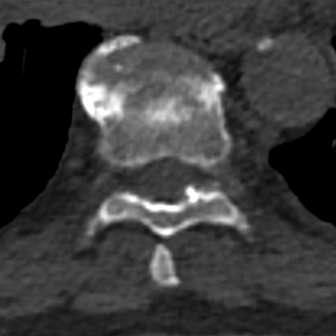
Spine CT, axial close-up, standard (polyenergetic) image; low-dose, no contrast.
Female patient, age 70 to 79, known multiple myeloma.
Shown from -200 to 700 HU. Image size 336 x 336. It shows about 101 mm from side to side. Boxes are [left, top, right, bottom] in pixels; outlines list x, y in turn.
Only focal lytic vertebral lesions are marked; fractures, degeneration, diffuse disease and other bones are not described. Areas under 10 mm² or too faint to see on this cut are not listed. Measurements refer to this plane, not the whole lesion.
The slice lies in the thoracic spine.
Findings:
No lytic lesion was outlined on this cut.